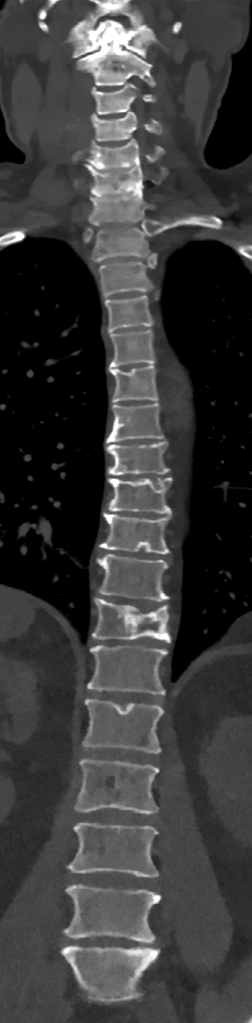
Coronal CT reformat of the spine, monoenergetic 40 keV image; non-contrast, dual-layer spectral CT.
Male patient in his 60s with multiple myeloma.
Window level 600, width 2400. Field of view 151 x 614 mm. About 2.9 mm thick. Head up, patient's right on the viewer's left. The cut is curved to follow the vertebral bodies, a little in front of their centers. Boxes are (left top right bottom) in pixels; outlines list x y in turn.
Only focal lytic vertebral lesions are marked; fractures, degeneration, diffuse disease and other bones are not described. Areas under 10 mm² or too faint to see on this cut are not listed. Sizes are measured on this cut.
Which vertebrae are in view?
Vertebrae in view: C1 to L5.
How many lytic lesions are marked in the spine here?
Five lytic lesions.
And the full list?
11 x 6 mm lytic lesion, at (118 337 127 355).
10 x 5 mm lytic lesion, at (120 376 128 392).
11 x 5 mm lytic lesion, at (139 624 155 631).
7 x 5 mm lytic lesion, at (139 735 148 745).
10 x 6 mm lytic lesion, at (105 777 114 790).